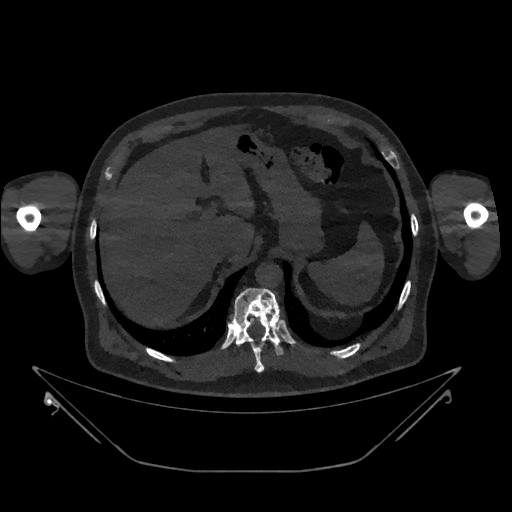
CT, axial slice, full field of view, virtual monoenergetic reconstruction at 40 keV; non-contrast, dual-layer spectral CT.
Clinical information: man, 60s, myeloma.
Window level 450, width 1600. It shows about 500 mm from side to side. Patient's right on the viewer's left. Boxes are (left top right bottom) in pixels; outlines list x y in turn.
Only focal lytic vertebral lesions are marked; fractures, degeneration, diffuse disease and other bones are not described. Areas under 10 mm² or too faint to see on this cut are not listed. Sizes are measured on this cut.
Region: thoracic spine.
Levels in the slice: T10 and T11.
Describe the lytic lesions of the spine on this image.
[{"label": "focal lytic lesion", "size": "0.7 x 0.6 cm", "location": "(242 295 247 301)"},
{"label": "focal lytic lesion", "size": "0.9 x 0.8 cm", "location": "in 3 parts (size of the first), (262 292 270 299), (247 316 256 321) and (267 314 271 320)"},
{"label": "focal lytic lesion", "size": "0.5 x 0.4 cm", "location": "(255 307 259 310)"},
{"label": "focal lytic lesion", "size": "1.0 x 0.4 cm", "location": "(269 328 273 337)"}]